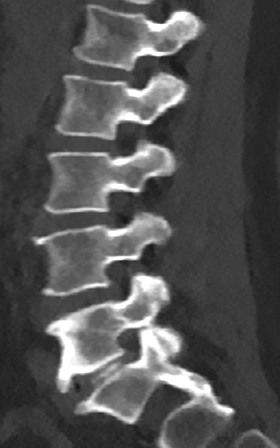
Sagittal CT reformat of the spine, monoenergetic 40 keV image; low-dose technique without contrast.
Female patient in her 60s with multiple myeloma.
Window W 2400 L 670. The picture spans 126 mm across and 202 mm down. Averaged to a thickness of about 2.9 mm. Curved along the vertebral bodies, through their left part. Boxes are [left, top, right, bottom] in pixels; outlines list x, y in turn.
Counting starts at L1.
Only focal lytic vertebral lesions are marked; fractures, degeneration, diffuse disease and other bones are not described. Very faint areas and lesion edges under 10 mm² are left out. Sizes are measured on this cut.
Levels shown: L1 to L5.
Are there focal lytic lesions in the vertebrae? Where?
Osteolytic lesion, 2.3 x 0.8 cm, outline [95, 11, 101, 15, 100, 17, 103, 20, 105, 20, 107, 16, 122, 19, 123, 29, 131, 31, 136, 39, 129, 40, 127, 38, 121, 38, 116, 33, 110, 34, 107, 25, 105, 23, 100, 23, 94, 15].
Summary: one osteolytic lesion.